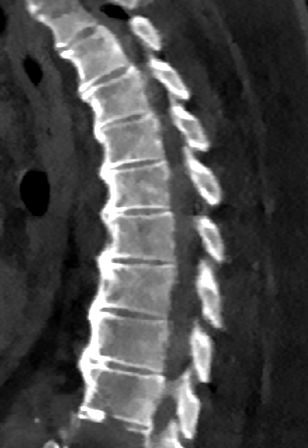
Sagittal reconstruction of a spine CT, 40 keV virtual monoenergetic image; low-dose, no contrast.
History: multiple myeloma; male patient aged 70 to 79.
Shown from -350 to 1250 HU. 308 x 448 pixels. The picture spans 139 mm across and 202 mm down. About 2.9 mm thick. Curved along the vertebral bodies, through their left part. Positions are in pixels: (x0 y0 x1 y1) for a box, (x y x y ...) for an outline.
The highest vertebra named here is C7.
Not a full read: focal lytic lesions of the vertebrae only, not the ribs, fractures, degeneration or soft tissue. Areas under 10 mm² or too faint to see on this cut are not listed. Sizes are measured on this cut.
Vertebrae in view: C7 to T10.
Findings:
Osteolytic lesion, 9 by 6 mm, at (137 224 149 242).
Osteolytic lesion, partly visible, outline (90 423 121 427 129 432 140 434 142 435 140 444 142 447 70 447 70 444 78 441 76 435 80 428).